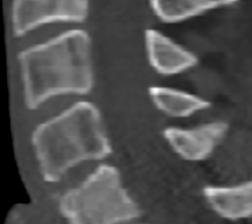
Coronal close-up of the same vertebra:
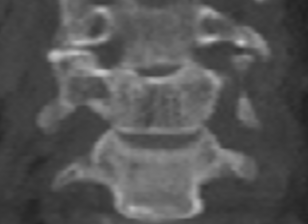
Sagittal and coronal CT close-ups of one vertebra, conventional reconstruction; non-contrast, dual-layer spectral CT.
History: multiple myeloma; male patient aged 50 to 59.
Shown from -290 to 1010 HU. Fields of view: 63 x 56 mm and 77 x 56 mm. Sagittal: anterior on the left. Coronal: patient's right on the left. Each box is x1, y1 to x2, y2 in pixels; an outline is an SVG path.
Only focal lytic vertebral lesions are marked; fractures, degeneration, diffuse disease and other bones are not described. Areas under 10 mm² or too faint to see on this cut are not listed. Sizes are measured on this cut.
Cervical spine.
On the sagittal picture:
- 5 by 4 mm focal osteolytic lesion, at x1=48 y1=145 x2=63 y2=162.
- 9 by 3 mm focal osteolytic lesion, at x1=80 y1=114 x2=94 y2=149.
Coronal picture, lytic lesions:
5 by 4 mm focal osteolytic lesion, at x1=84 y1=78 x2=104 y2=97.
9 by 5 mm focal osteolytic lesion, at x1=140 y1=91 x2=160 y2=125.
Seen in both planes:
The lesion at x1=80 y1=114 x2=94 y2=149 (sagittal) is the one at x1=140 y1=91 x2=160 y2=125 (coronal): 4 mm front to back, 5 mm side to side, 9 mm tall.